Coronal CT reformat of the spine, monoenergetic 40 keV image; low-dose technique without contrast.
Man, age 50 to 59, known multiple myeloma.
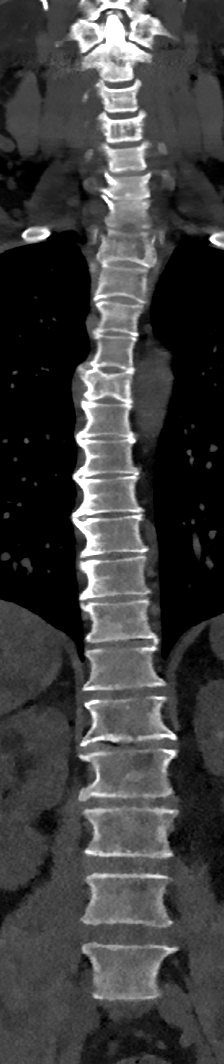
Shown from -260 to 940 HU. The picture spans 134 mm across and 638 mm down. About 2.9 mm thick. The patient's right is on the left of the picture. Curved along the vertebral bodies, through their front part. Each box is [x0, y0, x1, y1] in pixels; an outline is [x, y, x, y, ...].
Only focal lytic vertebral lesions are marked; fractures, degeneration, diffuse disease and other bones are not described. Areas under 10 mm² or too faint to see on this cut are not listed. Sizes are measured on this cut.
Vertebrae in view: C1 to L5.
Lesions:
- Lytic lesion, 9 x 5 mm, at [111, 59, 125, 67].
- Lytic lesion, 8 x 6 mm, at [111, 125, 120, 137].
- Lytic lesion, 7 x 5 mm, at [125, 128, 135, 135].
- Lytic lesion, 5 x 3 mm, at [139, 884, 146, 889].